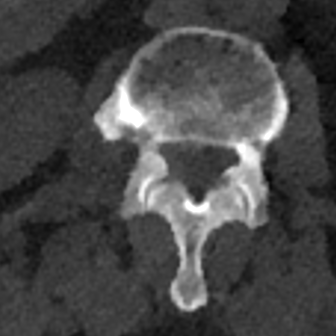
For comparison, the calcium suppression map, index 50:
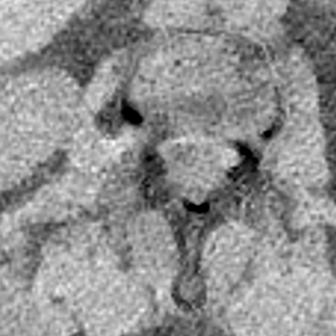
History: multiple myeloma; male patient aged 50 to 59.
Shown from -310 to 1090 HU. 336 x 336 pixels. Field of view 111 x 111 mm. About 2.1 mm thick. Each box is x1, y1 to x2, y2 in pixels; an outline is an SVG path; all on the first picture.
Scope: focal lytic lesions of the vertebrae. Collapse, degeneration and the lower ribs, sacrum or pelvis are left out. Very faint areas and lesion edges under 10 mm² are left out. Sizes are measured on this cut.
Top picture: transverse CT image centered on the spine, monoenergetic 40 keV image; non-contrast, dual-layer spectral CT.
The slice lies in the lumbar spine.
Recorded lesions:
No focal lytic lesion is marked on this image.